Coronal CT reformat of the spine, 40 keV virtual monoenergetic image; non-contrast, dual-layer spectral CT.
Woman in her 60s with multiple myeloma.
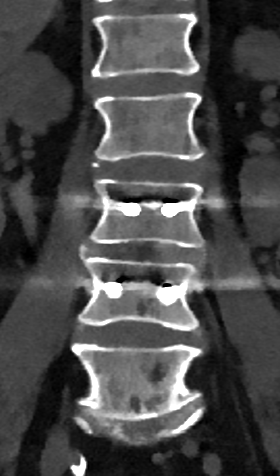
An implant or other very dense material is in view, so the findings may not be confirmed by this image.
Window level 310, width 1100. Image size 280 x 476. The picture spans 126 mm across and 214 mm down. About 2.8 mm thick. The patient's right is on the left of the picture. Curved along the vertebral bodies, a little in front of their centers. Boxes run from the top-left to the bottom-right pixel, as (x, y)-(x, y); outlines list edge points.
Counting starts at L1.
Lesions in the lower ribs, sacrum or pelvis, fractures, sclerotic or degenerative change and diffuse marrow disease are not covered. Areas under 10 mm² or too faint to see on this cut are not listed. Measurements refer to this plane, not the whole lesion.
Levels shown: L1 to L5.
Spine lesions on this image:
- 6 x 4 mm focal lytic lesion, at (137, 302)-(146, 314).
- 8 x 4 mm focal lytic lesion, in 2 parts (size of the first), (130, 396)-(139, 411) and (149, 394)-(160, 403).
- 10 x 7 mm focal lytic lesion, at (149, 362)-(165, 383).